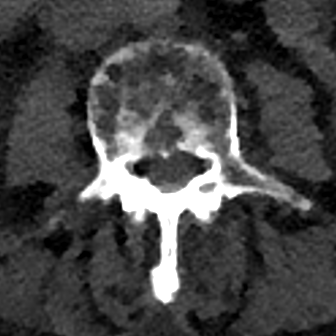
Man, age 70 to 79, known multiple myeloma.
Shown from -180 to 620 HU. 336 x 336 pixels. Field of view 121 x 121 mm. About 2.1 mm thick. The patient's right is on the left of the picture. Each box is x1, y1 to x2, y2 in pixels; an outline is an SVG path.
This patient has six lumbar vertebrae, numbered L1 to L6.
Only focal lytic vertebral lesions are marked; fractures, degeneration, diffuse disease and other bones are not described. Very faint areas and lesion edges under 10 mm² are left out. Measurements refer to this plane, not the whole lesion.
Axial CT slice, enlarged on the vertebra, virtual monoenergetic reconstruction at 40 keV; non-contrast, dual-layer spectral CT.
Lumbar spine.
Vertebra: x1=79 y1=39 x2=309 y2=301.
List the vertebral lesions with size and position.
43 by 21 mm lytic lesion, in 3 parts (size of the first), outline M153 45L157 46L159 55L181 48L180 54L187 55L184 78L172 76L170 72L161 74L158 77L161 87L154 95L155 102L150 97L151 85L147 79L134 87L123 77L119 81V91L114 94L119 108L114 116L111 140L107 141L96 125L103 111L98 104L96 86L115 88L117 84L109 78L107 67L142 58Z, outline M194 75L219 86L214 95V113L216 115L221 113L225 118L224 121L217 115L212 120L202 122L199 116V105L202 102L188 97V89Z and x1=144 y1=110 x2=181 y2=149.
In all, one lytic lesion on this image.